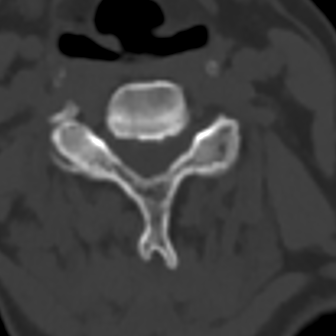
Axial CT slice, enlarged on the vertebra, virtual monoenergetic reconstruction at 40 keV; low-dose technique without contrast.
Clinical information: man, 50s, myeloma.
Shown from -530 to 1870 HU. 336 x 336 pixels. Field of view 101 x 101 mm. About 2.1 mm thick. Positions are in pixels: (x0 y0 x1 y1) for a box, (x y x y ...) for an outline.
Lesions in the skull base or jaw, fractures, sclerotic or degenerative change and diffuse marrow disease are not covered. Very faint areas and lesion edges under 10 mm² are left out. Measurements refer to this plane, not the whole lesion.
The slice lies in the cervical spine.
Levels in the slice: C4 and C5.
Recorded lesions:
No lytic lesion was outlined on this cut.